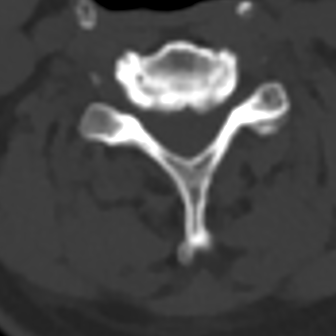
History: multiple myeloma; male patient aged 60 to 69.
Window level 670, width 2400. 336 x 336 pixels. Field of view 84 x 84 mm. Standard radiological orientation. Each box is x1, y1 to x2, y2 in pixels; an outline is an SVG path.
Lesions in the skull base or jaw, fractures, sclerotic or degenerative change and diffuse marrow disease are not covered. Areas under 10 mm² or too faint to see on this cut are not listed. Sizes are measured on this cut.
Spine CT, axial close-up, 40 keV virtual monoenergetic image; low-dose technique without contrast.
Region: cervical spine.
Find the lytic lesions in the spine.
No lytic lesion was outlined on this cut.